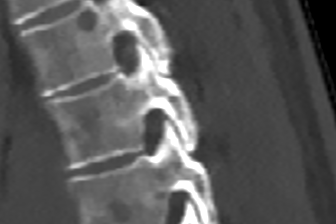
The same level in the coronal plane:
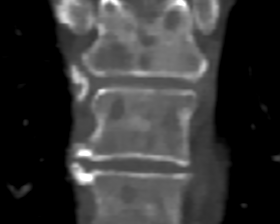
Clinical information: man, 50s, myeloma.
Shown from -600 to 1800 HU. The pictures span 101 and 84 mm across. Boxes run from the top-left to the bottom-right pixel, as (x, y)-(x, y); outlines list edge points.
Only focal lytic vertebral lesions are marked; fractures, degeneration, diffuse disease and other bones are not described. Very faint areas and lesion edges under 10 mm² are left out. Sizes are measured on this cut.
Spine CT, one level in sagittal and coronal reformats, monoenergetic 40 keV image; low-dose, no contrast.
Region: thoracic spine.
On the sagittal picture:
| Label | Size on this cut | Position |
|---|---|---|
| osteolytic lesion | 6 by 6 mm | (77, 10)-(96, 31) |
| osteolytic lesion | 14 by 9 mm | (71, 110)-(103, 155) |
| osteolytic lesion | 7 by 6 mm | (110, 200)-(128, 221) |
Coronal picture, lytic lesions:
| Finding | Size | Location |
|---|---|---|
| osteolytic lesion | 11 by 7 mm | (94, 44)-(130, 68) |
| osteolytic lesion | 6 by 5 mm | (163, 10)-(179, 28) |
| osteolytic lesion | 7 by 4 mm | (109, 98)-(123, 118) |
| osteolytic lesion | 13 by 6 mm | (163, 109)-(182, 152) |
| osteolytic lesion | 6 by 4 mm | (122, 186)-(136, 202) |
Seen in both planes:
The lesion at (77, 10)-(96, 31) (sagittal) is the one at (163, 10)-(179, 28) (coronal): 6 mm front to back, 5 mm side to side, 6 mm tall.
The lesion at (71, 110)-(103, 155) (sagittal) is the one at (163, 109)-(182, 152) (coronal): 10 mm front to back, 6 mm side to side, 14 mm tall.